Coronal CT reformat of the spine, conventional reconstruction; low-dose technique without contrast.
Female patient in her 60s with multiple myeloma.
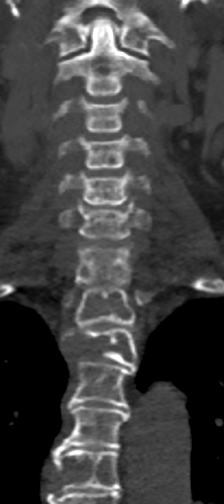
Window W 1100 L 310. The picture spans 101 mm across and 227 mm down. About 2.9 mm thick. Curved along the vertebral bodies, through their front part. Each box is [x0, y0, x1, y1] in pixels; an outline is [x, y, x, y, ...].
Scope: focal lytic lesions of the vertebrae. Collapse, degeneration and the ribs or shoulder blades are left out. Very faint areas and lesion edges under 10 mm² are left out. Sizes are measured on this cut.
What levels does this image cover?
The image shows C1 to T6.
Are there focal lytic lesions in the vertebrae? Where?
- 0.9 x 0.6 cm lytic lesion, at [65, 27, 79, 41].
- 1.0 x 0.7 cm lytic lesion, at [92, 58, 111, 73].
- 0.4 x 0.4 cm lytic lesion, at [80, 267, 88, 276].
- 2.2 x 1.2 cm lytic lesion, outline [113, 292, 120, 295, 123, 306, 129, 310, 128, 317, 123, 318, 116, 312, 110, 312, 105, 315, 100, 314, 94, 317, 83, 318, 82, 311, 85, 307, 87, 297, 100, 295, 102, 298, 107, 298].
- 2.1 x 1.1 cm lytic lesion, outline [119, 334, 122, 334, 127, 339, 131, 360, 127, 360, 121, 352, 116, 350, 99, 352, 93, 345, 89, 344, 89, 339, 105, 335, 112, 345, 116, 345, 118, 342, 117, 336].
- 2.0 x 1.4 cm lytic lesion, outline [89, 366, 100, 370, 93, 383, 96, 386, 99, 386, 108, 376, 116, 377, 111, 388, 116, 392, 118, 397, 113, 393, 102, 393, 90, 396, 81, 395, 85, 386, 91, 383, 91, 380, 85, 376, 83, 371, 83, 369].
- 1.0 x 0.6 cm lytic lesion, in 2 parts (size of the first), [96, 413, 113, 429] and [81, 426, 92, 436].
- 2.6 x 1.3 cm lytic lesion, outline [65, 458, 74, 458, 76, 461, 89, 459, 94, 466, 107, 458, 111, 469, 111, 484, 102, 482, 94, 475, 91, 475, 83, 481, 75, 481, 59, 486, 56, 482, 56, 471, 63, 467].
- Partly shown lytic lesion, at [97, 497, 112, 503].